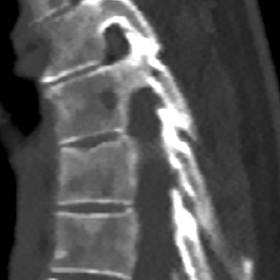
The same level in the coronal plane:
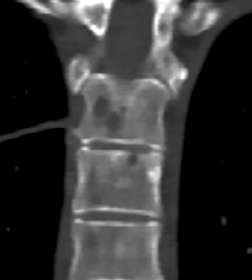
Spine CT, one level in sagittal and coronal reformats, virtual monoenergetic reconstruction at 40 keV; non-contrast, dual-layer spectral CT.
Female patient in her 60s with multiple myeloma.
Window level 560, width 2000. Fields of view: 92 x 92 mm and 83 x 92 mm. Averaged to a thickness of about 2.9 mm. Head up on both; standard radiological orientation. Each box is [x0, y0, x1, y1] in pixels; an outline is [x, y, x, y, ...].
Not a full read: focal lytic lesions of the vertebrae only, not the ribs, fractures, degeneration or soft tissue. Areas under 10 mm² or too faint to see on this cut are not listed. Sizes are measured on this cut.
The pictures show the thoracic spine.
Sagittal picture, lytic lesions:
Osteolytic lesion, 7 mm, at [99, 89, 116, 109].
Osteolytic lesion, 5 mm, at [70, 246, 83, 257].
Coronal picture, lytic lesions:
Osteolytic lesion, 12 mm, outline [101, 97, 107, 102, 107, 110, 118, 116, 117, 129, 108, 128, 105, 115, 93, 114, 93, 107].
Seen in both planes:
Sagittal [99, 89, 116, 109] matches coronal [93, 97, 118, 129]; AP 6 mm, transverse 8 mm, craniocaudal 11 mm.